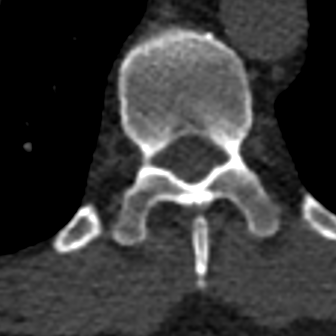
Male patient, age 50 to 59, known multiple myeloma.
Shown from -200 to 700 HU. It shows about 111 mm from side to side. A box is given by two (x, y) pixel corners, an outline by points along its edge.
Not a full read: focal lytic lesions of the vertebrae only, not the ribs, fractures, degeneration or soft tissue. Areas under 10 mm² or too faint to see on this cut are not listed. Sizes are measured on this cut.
Transverse CT image centered on the spine, standard (polyenergetic) image; non-contrast, dual-layer spectral CT.
Thoracic spine.
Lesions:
No focal lytic lesion is marked on this image.